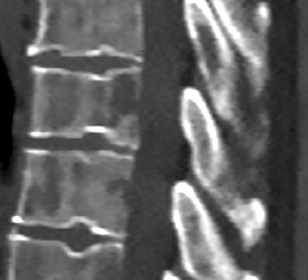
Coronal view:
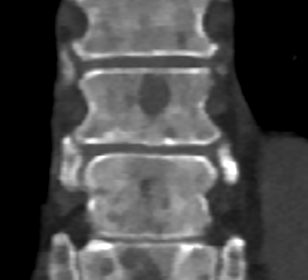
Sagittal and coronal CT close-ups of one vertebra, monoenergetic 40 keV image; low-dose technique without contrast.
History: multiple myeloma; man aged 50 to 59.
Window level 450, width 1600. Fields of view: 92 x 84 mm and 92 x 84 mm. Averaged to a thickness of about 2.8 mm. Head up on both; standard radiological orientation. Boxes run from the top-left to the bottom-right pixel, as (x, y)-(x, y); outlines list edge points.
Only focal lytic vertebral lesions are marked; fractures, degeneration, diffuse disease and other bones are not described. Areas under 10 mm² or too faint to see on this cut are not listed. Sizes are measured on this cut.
The pictures show the thoracic spine.
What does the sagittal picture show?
- Focal lytic lesion, 14 by 4 mm, outline (199, 26) (208, 27) (214, 39) (218, 63) (213, 71) (206, 65) (206, 51) (200, 40).
- Focal lytic lesion, 16 by 8 mm, at (108, 74)-(137, 125).
- Focal lytic lesion, partly visible, at (95, 264)-(119, 279).
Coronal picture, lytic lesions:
- Focal lytic lesion, 13 by 9 mm, at (138, 74)-(170, 116).
- Focal lytic lesion, 6 by 5 mm, at (119, 250)-(136, 267).
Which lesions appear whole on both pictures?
Sagittal (108, 74)-(137, 125) matches coronal (138, 74)-(170, 116); AP 9 mm, transverse 10 mm, craniocaudal 15 mm.